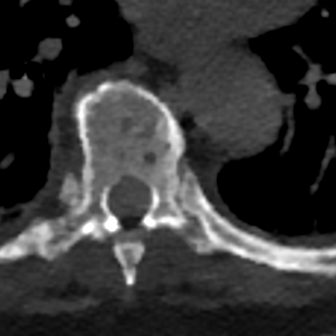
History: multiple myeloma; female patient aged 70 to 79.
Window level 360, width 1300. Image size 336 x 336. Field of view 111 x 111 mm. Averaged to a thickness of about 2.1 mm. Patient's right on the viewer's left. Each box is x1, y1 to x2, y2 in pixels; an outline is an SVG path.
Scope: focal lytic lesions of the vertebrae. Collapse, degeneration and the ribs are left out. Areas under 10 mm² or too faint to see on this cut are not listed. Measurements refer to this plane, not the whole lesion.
Spine CT, axial close-up, virtual monoenergetic reconstruction at 40 keV; non-contrast, dual-layer spectral CT.
Region: thoracic spine.
Recorded lesions:
Focal osteolytic lesion, 7 by 4 mm, at x1=137 y1=123 x2=154 y2=137.